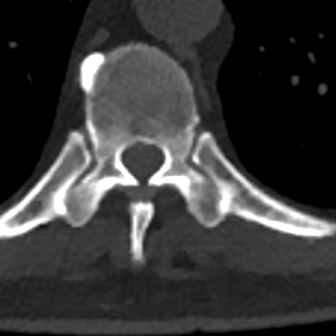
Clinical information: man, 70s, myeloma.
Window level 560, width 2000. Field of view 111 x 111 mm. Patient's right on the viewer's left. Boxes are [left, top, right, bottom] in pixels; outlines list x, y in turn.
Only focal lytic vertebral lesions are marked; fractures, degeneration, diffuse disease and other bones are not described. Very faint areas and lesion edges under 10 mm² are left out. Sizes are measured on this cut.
Transverse CT image centered on the spine, 40 keV virtual monoenergetic image; low-dose technique without contrast.
The slice lies in the thoracic spine.
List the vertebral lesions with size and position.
No lytic lesion is recorded on this cut.